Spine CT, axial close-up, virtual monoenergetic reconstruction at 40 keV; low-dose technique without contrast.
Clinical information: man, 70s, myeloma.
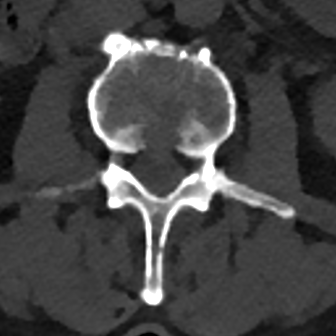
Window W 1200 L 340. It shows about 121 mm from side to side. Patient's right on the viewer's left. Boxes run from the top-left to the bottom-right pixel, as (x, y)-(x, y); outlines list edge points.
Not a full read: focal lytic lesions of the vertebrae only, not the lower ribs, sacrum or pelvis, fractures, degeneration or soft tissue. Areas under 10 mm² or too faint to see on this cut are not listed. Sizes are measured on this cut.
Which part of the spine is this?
The slice lies in the lumbar spine.
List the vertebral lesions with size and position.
- Focal osteolytic lesion, 1.3 x 0.7 cm, at (144, 124)-(178, 144).